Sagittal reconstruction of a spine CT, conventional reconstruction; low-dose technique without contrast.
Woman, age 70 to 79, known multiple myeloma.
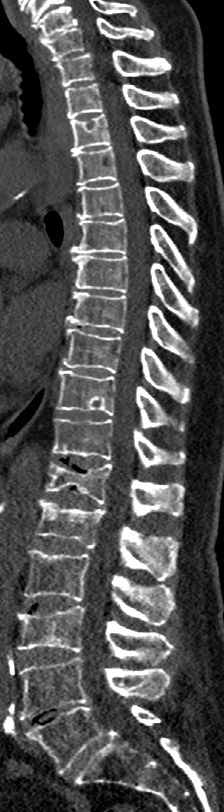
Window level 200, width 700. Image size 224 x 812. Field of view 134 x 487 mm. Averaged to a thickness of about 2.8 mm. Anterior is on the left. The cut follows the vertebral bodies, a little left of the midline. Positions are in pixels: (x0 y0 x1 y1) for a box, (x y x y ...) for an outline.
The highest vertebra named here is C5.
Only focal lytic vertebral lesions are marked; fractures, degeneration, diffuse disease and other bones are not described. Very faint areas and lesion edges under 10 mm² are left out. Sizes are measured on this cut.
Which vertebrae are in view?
Levels shown: C5 to L5.
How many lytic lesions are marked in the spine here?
Ten focal osteolytic lesions.
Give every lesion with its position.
- Focal osteolytic lesion, partly visible, at (36 0 40 8).
- Focal osteolytic lesion, 6 by 4 mm, at (69 31 78 40).
- Focal osteolytic lesion, 6 by 4 mm, at (102 157 110 166).
- Focal osteolytic lesion, 16 by 10 mm, outline (89 224 99 224 99 234 103 235 102 240 100 242 100 248 89 247 87 242 87 230); about 80 HU inside.
- Focal osteolytic lesion, 13 by 6 mm, at (73 332 86 348); about 60 HU inside.
- Focal osteolytic lesion, 8 by 5 mm, at (74 353 82 363).
- Focal osteolytic lesion, 6 by 3 mm, at (111 345 116 353).
- Focal osteolytic lesion, 5 by 3 mm, at (108 392 114 397).
- Focal osteolytic lesion, 9 by 7 mm, at (69 687 80 698).
- Focal osteolytic lesion, 17 by 8 mm, at (77 711 91 736); about -10 HU inside.